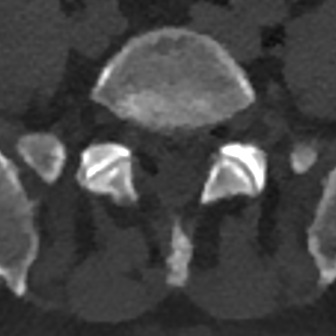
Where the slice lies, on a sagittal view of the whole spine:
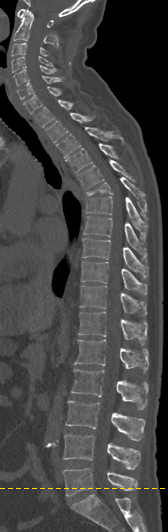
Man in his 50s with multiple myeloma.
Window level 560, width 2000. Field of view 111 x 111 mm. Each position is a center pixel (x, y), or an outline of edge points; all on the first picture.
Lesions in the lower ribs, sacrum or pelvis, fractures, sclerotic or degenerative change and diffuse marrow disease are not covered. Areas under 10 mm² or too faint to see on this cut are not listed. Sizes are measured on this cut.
Top picture: axial CT of the spine, zoomed in, virtual monoenergetic reconstruction at 40 keV; low-dose, no contrast.
This is L5.
Findings:
[{"label": "lytic lesion", "size": "13 x 5 mm", "location": "center (167, 46)"}]